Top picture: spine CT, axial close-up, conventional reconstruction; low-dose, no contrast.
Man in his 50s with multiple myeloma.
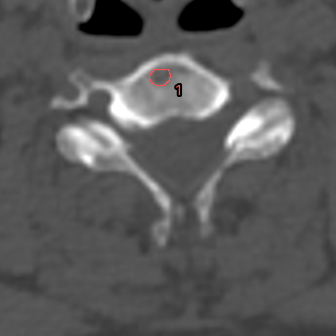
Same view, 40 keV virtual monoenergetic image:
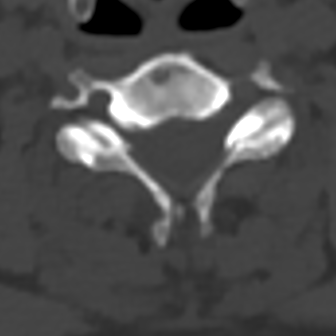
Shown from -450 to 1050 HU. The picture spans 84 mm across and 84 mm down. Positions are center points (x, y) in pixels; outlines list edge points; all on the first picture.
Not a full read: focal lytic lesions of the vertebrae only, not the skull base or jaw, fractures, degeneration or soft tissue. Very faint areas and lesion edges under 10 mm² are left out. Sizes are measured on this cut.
Cervical spine.
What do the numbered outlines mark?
1. 5 x 4 mm focal osteolytic lesion, at center (159, 77).